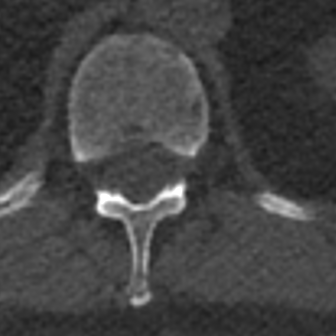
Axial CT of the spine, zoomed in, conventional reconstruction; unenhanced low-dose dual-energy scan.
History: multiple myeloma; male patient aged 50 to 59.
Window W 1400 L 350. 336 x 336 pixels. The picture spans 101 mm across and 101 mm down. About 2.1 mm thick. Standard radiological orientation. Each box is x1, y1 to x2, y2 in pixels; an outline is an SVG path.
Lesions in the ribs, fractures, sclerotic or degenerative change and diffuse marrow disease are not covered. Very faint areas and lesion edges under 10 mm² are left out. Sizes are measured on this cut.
The slice lies in the thoracic spine.
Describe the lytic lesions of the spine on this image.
6 mm focal lytic lesion, at x1=122 y1=123 x2=142 y2=135.
In all, one focal lytic lesion on this image.